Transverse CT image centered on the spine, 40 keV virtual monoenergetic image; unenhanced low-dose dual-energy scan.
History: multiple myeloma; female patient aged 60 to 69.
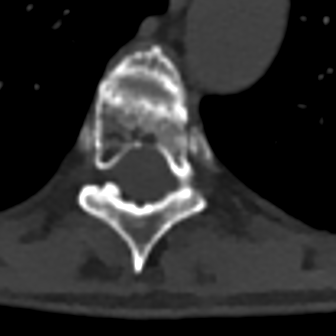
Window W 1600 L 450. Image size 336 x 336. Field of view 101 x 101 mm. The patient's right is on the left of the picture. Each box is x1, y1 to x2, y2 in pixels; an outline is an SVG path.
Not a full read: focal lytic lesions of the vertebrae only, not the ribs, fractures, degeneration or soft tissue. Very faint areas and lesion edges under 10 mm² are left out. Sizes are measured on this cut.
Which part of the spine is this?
Thoracic spine.
Levels in the slice: T4 and T5.
T5 lies at x1=80 y1=84 x2=204 y2=269.
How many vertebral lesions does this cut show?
One osteolytic lesion.
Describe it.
- Osteolytic lesion, 10 by 7 mm, seen as 2 separate areas, of which the first was measured, outline M104 114L113 117L124 128L123 142L103 138Z and x1=102 y1=147 x2=117 y2=161.